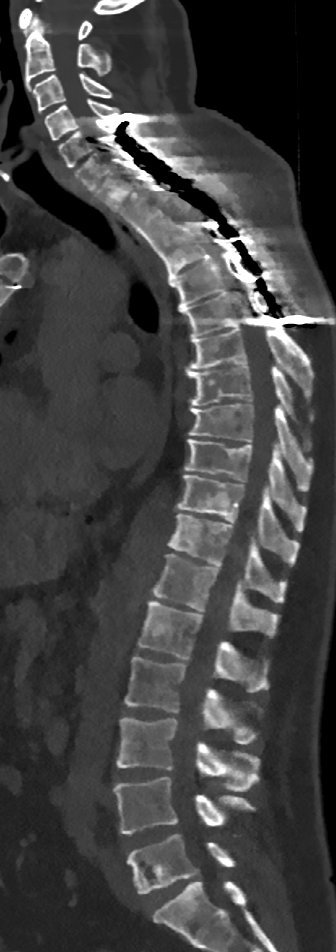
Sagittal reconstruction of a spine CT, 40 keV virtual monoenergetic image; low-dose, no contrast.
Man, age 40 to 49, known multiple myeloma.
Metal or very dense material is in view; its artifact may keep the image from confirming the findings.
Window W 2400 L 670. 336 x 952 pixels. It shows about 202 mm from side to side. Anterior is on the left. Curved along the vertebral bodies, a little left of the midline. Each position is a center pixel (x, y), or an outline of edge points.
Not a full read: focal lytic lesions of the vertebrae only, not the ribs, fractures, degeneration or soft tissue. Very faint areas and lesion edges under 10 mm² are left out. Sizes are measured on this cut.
Vertebrae in view: C1 to L5.
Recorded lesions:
| Finding | Size | Location |
|---|---|---|
| lytic lesion | 7 mm | center (82, 144) |
| lytic lesion | 6 mm | center (186, 285) |
| lytic lesion | 8 mm | center (188, 631) |
| lytic lesion | 13 mm | center (146, 870) |